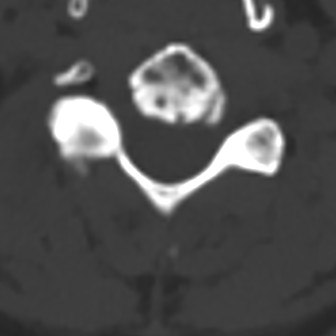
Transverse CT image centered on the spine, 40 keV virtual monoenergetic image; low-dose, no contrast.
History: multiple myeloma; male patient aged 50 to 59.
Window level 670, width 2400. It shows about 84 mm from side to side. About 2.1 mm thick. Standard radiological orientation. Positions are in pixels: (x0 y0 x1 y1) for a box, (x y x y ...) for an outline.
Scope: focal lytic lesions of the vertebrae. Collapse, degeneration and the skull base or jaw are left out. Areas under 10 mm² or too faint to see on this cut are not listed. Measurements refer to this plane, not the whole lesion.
The slice lies in the cervical spine.
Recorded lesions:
Osteolytic lesion, 9 x 4 mm, outline (178 54 184 55 193 71 202 77 200 82 188 73 179 71 172 60).
Summary: one osteolytic lesion.